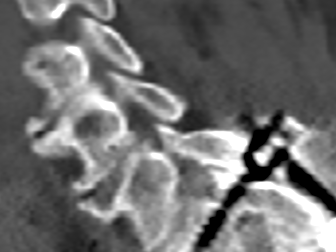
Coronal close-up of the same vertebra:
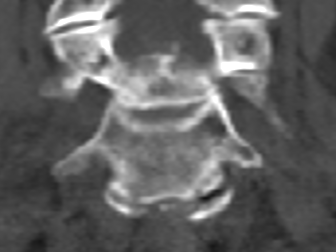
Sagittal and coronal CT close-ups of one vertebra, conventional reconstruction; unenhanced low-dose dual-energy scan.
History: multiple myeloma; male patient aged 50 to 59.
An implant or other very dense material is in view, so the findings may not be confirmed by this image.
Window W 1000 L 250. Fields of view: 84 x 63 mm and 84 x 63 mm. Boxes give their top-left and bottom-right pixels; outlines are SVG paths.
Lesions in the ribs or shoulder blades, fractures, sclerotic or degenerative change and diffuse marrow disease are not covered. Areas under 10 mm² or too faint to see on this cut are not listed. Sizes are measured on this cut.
The pictures show the cervical and thoracic spine.
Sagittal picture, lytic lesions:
Focal osteolytic lesion, 7 by 5 mm, outline M82 117L99 118V131L87 137L78 135L77 123Z. Focal osteolytic lesion, 6 by 4 mm, at x1=132 y1=172 x2=154 y2=190.
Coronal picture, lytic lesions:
8 by 5 mm focal osteolytic lesion, outline M209 117L221 119L225 126L222 137L208 131L195 135L196 125Z.
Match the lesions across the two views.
The lesion at x1=77 y1=117 x2=99 y2=137 (sagittal) is the one at x1=195 y1=117 x2=225 y2=137 (coronal): 6 mm front to back, 8 mm side to side, 5 mm tall.